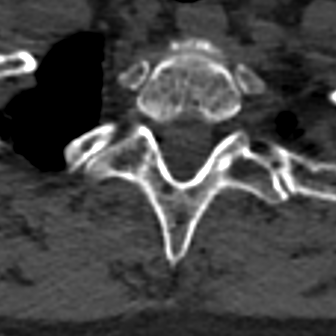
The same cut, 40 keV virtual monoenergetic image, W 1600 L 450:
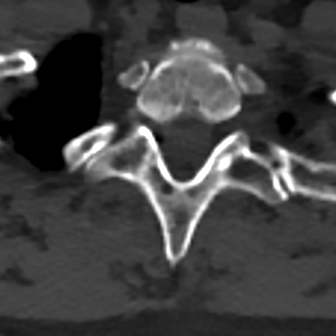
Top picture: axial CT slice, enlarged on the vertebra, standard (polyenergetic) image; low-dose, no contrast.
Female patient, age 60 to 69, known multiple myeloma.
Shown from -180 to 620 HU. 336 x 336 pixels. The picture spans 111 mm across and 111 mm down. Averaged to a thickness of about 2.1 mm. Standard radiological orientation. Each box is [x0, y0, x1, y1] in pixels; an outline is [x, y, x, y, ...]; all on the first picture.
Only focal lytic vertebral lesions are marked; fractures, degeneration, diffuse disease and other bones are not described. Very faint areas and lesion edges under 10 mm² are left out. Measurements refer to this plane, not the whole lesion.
Thoracic spine.
The slice cuts parts of T1 and T2.
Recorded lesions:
| Finding | Size | Location |
|---|---|---|
| focal lytic lesion | 5 mm | [113, 156, 127, 167] |
| focal lytic lesion | 11 mm, mean about -60 HU | outline [239, 162, 259, 165, 262, 172, 249, 176, 234, 176, 230, 171, 232, 166] |